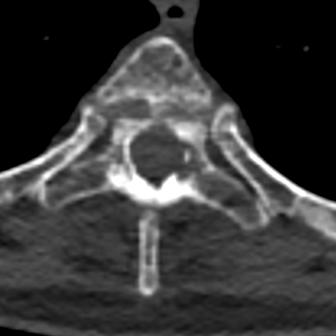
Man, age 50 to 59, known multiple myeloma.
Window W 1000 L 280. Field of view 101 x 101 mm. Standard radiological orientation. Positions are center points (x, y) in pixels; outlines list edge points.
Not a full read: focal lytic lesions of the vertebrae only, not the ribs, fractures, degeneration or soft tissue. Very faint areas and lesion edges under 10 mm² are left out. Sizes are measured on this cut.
Axial CT of the spine, zoomed in, conventional reconstruction; low-dose technique without contrast.
Region: thoracic spine.
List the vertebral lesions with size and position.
[{"label": "focal lytic lesion", "size": "18 by 10 mm", "location": "outline (158, 47) (164, 48) (161, 60) (166, 68) (172, 64) (173, 57) (180, 58) (181, 63) (175, 71) (179, 76) (187, 78) (185, 82) (170, 82) (159, 72) (143, 75) (138, 70) (134, 74) (130, 71) (130, 65) (137, 63) (144, 51)"}]